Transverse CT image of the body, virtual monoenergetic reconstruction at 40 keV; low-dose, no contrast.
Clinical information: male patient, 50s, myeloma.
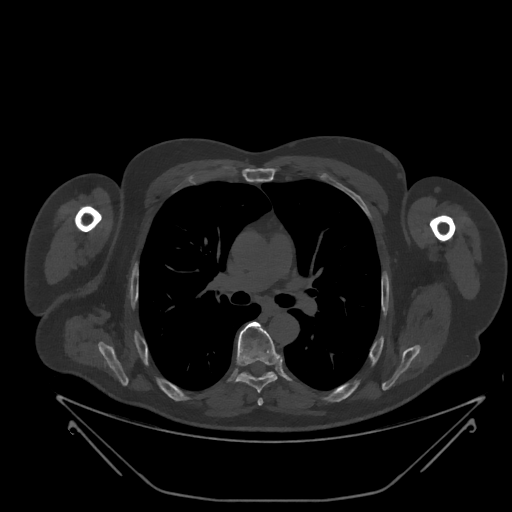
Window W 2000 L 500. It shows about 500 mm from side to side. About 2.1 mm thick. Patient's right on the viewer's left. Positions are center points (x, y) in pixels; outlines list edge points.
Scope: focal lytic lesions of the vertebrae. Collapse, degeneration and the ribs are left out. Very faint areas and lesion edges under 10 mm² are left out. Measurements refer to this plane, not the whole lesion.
Thoracic spine.
Levels in the slice: T6 and T7.
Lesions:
10 by 7 mm focal lytic lesion, at center (247, 346).
20 by 12 mm focal lytic lesion, at center (253, 333).